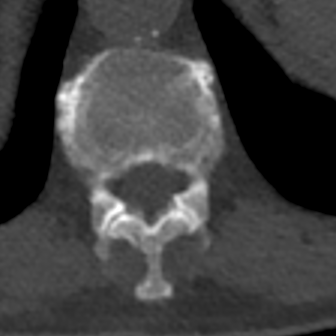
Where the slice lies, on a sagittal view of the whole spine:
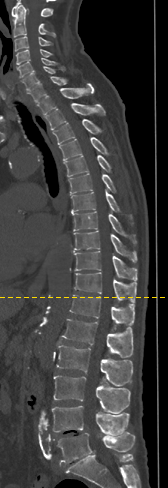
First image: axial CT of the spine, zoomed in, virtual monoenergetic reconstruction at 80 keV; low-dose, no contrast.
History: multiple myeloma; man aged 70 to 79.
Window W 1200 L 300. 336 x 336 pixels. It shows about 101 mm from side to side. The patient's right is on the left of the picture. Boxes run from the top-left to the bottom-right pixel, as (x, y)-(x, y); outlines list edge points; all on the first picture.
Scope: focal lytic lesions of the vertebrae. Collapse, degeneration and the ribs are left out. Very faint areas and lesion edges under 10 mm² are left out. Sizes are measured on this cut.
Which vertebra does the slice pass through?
The slice cuts parts of T11 and T12.
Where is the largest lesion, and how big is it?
No focal lytic lesion is marked on this image.